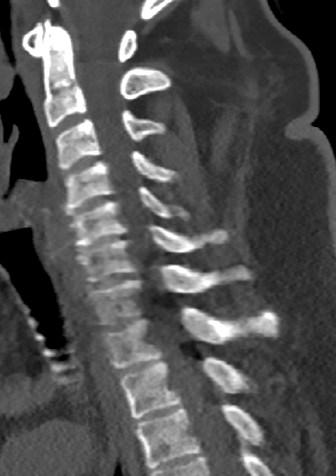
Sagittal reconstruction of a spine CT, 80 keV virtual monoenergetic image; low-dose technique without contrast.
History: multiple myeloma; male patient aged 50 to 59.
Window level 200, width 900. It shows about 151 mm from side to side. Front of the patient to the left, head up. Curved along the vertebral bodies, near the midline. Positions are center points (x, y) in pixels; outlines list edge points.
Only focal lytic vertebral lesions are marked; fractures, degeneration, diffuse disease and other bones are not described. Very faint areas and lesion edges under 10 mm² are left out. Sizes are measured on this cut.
The image shows C1 to T4.
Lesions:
| Label | Size on this cut | Position |
|---|---|---|
| focal osteolytic lesion | 7 x 5 mm | center (92, 225) |
| focal osteolytic lesion | 4 x 3 mm | center (93, 261) |
| focal osteolytic lesion | 6 x 4 mm | center (163, 448) |